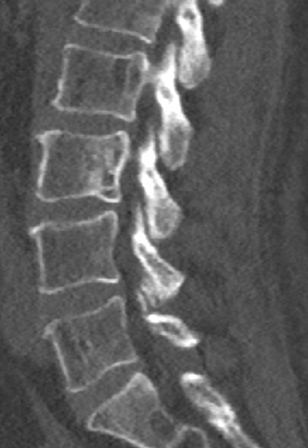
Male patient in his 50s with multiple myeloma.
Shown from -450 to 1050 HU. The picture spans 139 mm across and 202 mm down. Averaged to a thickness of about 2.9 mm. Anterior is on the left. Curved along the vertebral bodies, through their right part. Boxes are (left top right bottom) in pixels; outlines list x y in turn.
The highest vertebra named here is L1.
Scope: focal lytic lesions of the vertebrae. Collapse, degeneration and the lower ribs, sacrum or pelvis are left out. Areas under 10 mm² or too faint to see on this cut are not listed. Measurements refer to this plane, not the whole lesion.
Sagittal reconstruction of a spine CT, standard (polyenergetic) image; low-dose, no contrast.
The image shows L1 to L5.
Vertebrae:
L1: (75 0 210 87)
L2: (51 43 191 169)
L3: (36 130 180 239)
L4: (29 211 182 304)
L5: (42 294 198 392)
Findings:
1.4 x 0.7 cm focal osteolytic lesion, at (71 78 88 105). Focal osteolytic lesion, 1.5 x 0.7 cm, at (106 59 126 88). 0.6 x 0.4 cm focal osteolytic lesion, at (103 171 112 184). Focal osteolytic lesion, 1.4 x 0.9 cm, outline (62 334 66 334 68 339 75 343 80 340 84 341 87 350 77 349 80 360 72 358 70 351 66 349 62 342).
In all, four focal osteolytic lesions on this image.